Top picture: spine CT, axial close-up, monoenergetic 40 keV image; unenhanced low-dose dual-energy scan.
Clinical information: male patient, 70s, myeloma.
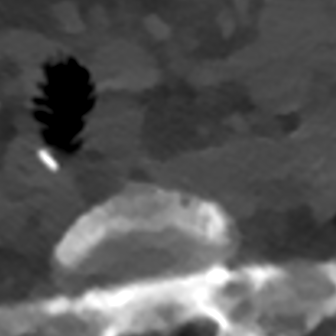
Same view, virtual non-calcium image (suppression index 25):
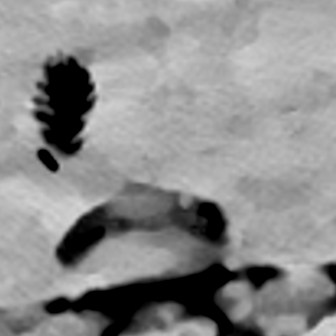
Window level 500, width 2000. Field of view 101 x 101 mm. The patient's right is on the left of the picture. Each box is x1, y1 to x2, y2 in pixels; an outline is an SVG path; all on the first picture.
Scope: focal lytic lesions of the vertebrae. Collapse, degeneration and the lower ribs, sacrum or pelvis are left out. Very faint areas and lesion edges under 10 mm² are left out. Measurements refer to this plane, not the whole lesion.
Region: lumbar spine.
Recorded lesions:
No focal lytic lesion is marked on this image.